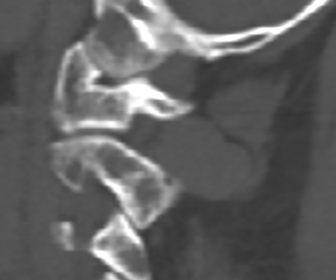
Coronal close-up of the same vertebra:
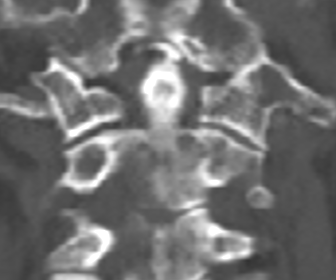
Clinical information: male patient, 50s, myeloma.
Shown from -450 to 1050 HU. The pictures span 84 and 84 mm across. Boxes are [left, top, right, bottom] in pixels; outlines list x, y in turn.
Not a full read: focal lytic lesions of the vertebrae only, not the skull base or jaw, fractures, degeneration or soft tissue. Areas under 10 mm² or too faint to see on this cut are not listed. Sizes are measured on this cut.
Sagittal and coronal CT close-ups of one vertebra, standard (polyenergetic) image; low-dose technique without contrast.
The pictures show the cervical spine.
Centered on C2. Neighbors in view: C1 and C3.
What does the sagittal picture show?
5 mm lytic lesion, at [66, 163, 80, 180]. 8 mm lytic lesion, at [101, 151, 129, 176].
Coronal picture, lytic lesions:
6 mm lytic lesion, at [78, 154, 100, 174].
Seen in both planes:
The lesion at [101, 151, 129, 176] (sagittal) is the one at [78, 154, 100, 174] (coronal): 7 mm front to back, 6 mm side to side, 6 mm tall.